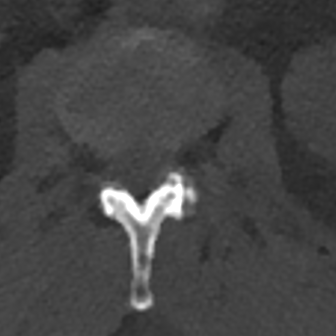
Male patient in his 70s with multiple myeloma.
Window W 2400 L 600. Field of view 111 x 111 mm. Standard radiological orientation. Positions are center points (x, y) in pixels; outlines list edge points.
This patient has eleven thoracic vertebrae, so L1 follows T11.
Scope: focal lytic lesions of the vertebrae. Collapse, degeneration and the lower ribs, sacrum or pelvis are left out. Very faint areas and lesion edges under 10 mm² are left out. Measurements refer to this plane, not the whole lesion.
Transverse CT image centered on the spine, 40 keV virtual monoenergetic image; low-dose technique without contrast.
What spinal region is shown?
Lumbar spine.
The slice passes through L2.
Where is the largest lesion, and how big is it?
No lytic lesion is recorded on this cut.